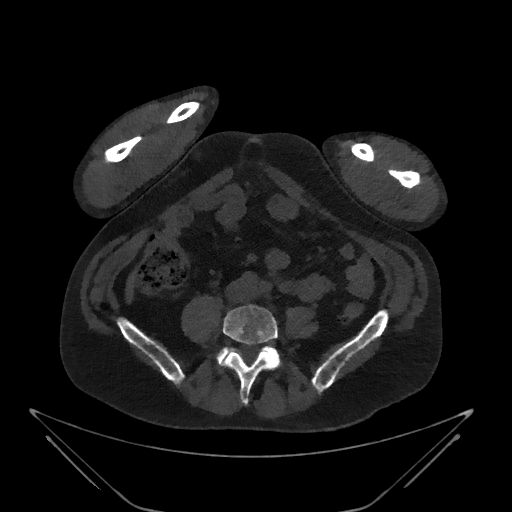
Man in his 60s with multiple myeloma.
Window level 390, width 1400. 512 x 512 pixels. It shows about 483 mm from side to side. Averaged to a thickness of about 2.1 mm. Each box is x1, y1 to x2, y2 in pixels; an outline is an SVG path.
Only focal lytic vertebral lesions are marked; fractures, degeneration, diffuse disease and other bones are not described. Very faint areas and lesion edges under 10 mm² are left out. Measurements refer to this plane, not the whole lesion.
Axial CT slice of the trunk, virtual monoenergetic reconstruction at 40 keV; low-dose, no contrast.
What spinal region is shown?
The slice lies in the lumbar spine.
Vertebra: x1=223 y1=305 x2=277 y2=403.
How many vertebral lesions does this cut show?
One focal lytic lesion.
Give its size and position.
- 18 x 11 mm focal lytic lesion, at x1=240 y1=325 x2=255 y2=339.